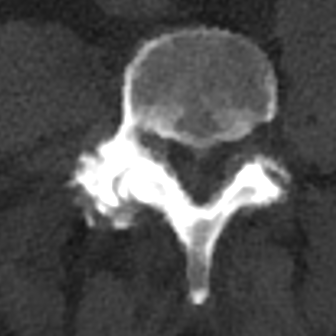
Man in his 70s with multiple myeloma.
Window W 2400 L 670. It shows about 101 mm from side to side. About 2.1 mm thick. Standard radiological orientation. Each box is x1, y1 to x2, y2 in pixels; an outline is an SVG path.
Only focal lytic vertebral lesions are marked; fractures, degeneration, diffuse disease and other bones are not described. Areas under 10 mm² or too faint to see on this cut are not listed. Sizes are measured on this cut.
Transverse CT image centered on the spine, virtual monoenergetic reconstruction at 40 keV; unenhanced low-dose dual-energy scan.
The slice lies in the lumbar spine.
Level: L4.
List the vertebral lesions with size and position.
No lytic lesion was outlined on this cut.